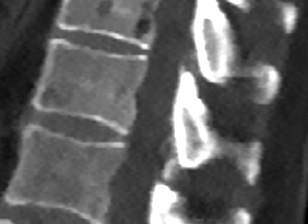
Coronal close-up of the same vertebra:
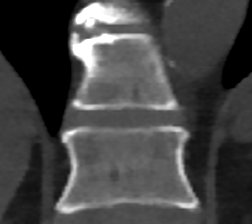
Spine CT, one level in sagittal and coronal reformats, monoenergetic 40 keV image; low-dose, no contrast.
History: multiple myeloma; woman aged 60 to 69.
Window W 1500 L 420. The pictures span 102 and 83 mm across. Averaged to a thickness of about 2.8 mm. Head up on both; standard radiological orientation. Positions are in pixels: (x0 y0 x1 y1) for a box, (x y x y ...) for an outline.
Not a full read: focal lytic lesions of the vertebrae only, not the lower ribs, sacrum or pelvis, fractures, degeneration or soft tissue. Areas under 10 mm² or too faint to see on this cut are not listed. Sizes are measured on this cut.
Thoracic spine.
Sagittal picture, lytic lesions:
[{"label": "osteolytic lesion", "size": "partly shown", "location": "(96 0 111 16)"},
{"label": "osteolytic lesion", "size": "7 x 5 mm", "location": "(134 19 149 37)"},
{"label": "osteolytic lesion", "size": "8 x 6 mm", "location": "(42 88 62 108)"}]
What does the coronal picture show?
[{"label": "osteolytic lesion", "size": "5 x 3 mm", "location": "(131 88 140 102)"}]
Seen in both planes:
Sagittal (42 88 62 108) matches coronal (131 88 140 102); AP 7 mm, transverse 3 mm, craniocaudal 7 mm.